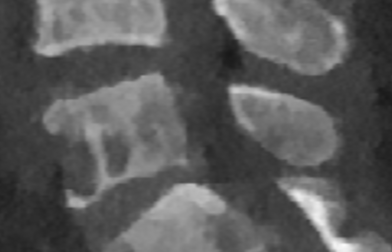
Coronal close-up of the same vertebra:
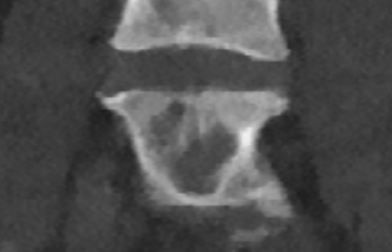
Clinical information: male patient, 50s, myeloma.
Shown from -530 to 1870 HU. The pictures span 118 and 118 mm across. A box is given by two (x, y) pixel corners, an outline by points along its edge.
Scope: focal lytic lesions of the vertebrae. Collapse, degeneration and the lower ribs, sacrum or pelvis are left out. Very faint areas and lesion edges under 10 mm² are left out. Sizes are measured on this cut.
Two enlarged CT reformats of a vertebra, sagittal then coronal, virtual monoenergetic reconstruction at 40 keV; low-dose, no contrast.
Region: lumbar spine.
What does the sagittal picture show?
2.1 x 1.0 cm osteolytic lesion, seen as 2 separate areas, of which the first was measured, outline (59, 133) (64, 134) (70, 143) (81, 141) (87, 144) (88, 152) (94, 159) (94, 169) (91, 173) (94, 191) (91, 194) (77, 194) (66, 183) (63, 162) (59, 156) (59, 142) (56, 139) and outline (118, 134) (123, 136) (122, 140) (128, 149) (127, 162) (122, 171) (112, 174) (108, 170) (105, 137). 0.6 x 0.3 cm osteolytic lesion, at (138, 130)-(156, 141).
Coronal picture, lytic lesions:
Osteolytic lesion, partly visible, at (156, 0)-(169, 18). 2.3 x 1.6 cm osteolytic lesion, seen as 2 separate areas, of which the first was measured, outline (218, 125) (224, 126) (233, 137) (236, 149) (216, 163) (205, 176) (211, 186) (210, 192) (183, 190) (178, 184) (179, 180) (170, 173) (170, 155) (182, 153) (193, 140) (204, 142) and outline (173, 102) (181, 104) (185, 109) (182, 119) (172, 129) (172, 143) (162, 147) (151, 144) (151, 140) (156, 138) (150, 129) (151, 118) (165, 113).